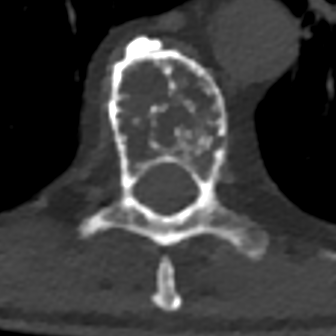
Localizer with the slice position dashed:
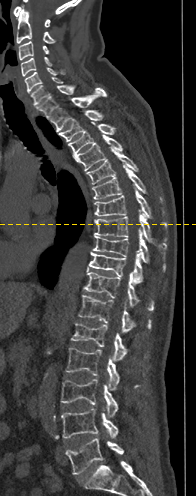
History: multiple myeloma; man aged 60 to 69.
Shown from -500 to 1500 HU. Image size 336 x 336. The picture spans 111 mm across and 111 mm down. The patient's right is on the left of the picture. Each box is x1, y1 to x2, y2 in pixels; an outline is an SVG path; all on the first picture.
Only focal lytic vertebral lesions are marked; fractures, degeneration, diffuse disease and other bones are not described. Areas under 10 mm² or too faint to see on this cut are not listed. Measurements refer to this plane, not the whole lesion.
Top picture: transverse CT image centered on the spine, 40 keV virtual monoenergetic image; non-contrast, dual-layer spectral CT.
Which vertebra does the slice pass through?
The slice cuts parts of T7 and T8.
The vertebra's cross-section is at x1=81 y1=38 x2=268 y2=256.
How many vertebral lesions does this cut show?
One focal osteolytic lesion.
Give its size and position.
- 36 x 30 mm focal osteolytic lesion, in 2 parts (size of the first), outline M140 62H151L159 69L167 77L168 96L197 117V103L180 91L186 81L171 77L175 63L190 71L211 98L209 110L217 117H198L196 126L190 129L176 126L175 141L168 147L151 134L147 143L157 155L133 162L127 154V137L119 129L118 114L123 110L119 104L126 96L119 89L124 75Z and outline M205 125L213 127L215 134L223 140L220 146L213 150L212 162L208 170L201 175L198 167L192 163V158L207 151L213 142V138L204 128Z.